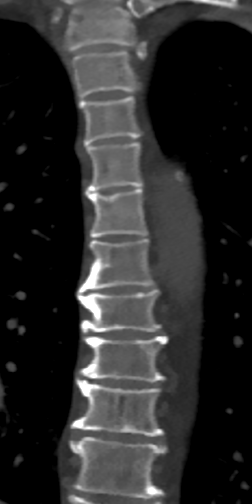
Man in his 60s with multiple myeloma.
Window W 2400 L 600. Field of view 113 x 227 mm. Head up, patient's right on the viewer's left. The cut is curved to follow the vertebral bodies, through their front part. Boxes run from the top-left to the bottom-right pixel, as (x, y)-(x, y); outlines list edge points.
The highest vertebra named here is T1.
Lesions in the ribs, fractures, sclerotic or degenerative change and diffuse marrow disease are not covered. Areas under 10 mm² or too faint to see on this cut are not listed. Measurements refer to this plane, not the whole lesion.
Coronal reconstruction of a spine CT, monoenergetic 40 keV image; low-dose, no contrast.
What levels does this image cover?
Levels shown: T1 to T10.
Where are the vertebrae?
T1: (64, 6)-(135, 49)
T2: (71, 51)-(137, 96)
T3: (79, 97)-(140, 143)
T4: (86, 143)-(141, 190)
T5: (88, 190)-(146, 236)
T6: (79, 240)-(152, 291)
T7: (79, 291)-(159, 330)
T8: (82, 336)-(167, 380)
T9: (72, 380)-(161, 434)
T10: (71, 438)-(165, 497)
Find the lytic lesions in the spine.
Lytic lesion, 8 x 4 mm, at (99, 160)-(108, 177).
Lytic lesion, 7 x 3 mm, at (118, 396)-(124, 411).